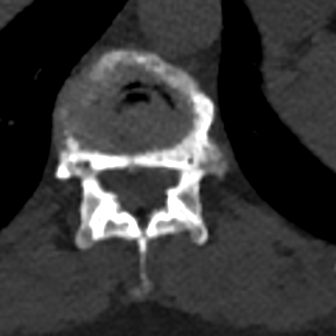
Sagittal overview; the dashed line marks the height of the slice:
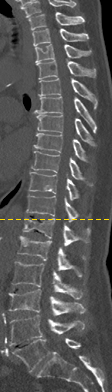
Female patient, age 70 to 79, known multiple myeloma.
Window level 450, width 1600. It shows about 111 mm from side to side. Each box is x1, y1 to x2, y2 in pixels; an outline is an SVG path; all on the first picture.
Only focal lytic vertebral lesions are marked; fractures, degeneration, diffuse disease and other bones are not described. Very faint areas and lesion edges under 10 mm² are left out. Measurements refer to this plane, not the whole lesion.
Top picture: spine CT, axial close-up, monoenergetic 40 keV image; unenhanced low-dose dual-energy scan.
The slice cuts parts of T11 and T12.
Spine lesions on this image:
No lytic lesion was outlined on this cut.